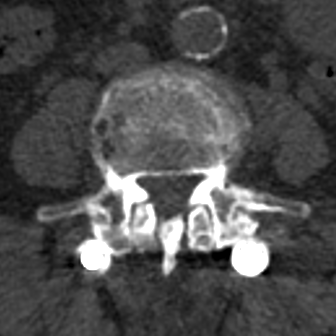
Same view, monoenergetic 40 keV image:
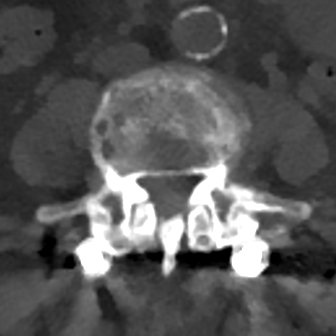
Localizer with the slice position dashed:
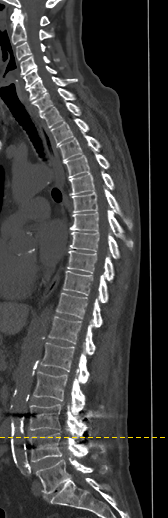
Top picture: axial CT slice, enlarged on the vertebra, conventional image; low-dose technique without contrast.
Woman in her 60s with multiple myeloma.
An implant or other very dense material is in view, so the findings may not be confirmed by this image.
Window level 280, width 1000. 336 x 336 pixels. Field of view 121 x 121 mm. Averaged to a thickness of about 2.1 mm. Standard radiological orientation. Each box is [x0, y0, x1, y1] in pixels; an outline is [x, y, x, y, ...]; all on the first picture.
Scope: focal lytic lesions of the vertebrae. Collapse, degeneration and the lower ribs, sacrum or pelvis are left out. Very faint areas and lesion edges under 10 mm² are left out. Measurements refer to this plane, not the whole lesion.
The slice cuts parts of L3 and L4.
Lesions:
- 6 mm focal osteolytic lesion, at [97, 121, 107, 135].
- 5 mm focal osteolytic lesion, at [102, 143, 112, 156].